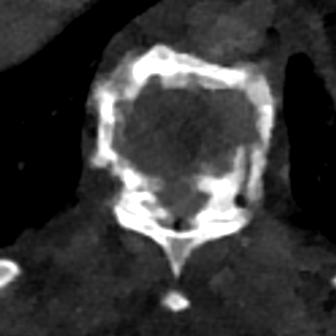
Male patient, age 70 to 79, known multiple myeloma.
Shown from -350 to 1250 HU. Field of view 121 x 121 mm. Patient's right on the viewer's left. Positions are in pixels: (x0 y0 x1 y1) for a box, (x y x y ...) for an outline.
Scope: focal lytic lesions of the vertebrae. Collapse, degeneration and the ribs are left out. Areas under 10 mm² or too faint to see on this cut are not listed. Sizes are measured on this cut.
Transverse CT image centered on the spine, 40 keV virtual monoenergetic image; non-contrast, dual-layer spectral CT.
The slice lies in the thoracic spine.
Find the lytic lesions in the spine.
5.4 x 3.4 cm lytic lesion, outline (150 84 195 93 200 87 214 100 216 89 229 89 244 119 252 107 260 136 229 151 222 171 210 161 196 160 194 168 148 177 112 147 112 139 115 129 121 137 125 128 117 104 123 100 125 112 132 113 134 100).